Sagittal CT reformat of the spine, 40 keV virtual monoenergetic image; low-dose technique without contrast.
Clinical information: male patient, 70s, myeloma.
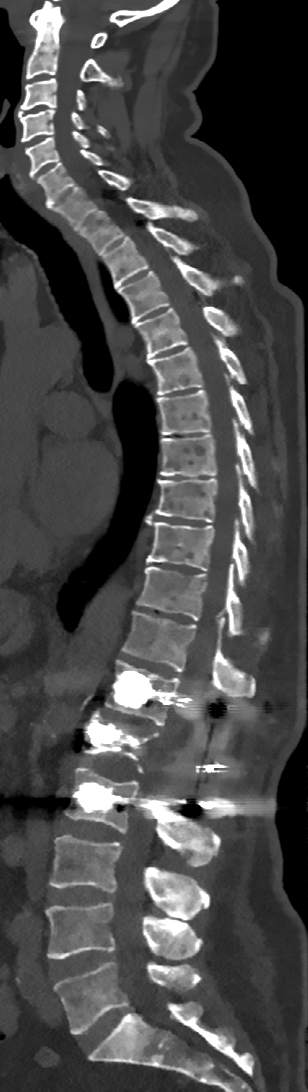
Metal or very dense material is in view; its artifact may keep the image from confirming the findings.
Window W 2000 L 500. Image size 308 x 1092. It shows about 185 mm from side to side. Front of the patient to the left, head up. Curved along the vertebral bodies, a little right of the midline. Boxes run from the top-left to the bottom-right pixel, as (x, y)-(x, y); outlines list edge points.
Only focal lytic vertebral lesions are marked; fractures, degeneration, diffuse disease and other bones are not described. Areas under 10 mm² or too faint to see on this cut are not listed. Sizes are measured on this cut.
Levels shown: C1 to L5.
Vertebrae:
C1: (30, 2)-(107, 47); C2: (27, 7)-(122, 86); C3: (20, 78)-(84, 110); C4: (18, 110)-(107, 140); C5: (25, 131)-(87, 176); C6: (37, 150)-(105, 208); C7: (54, 171)-(130, 230); T1: (80, 197)-(196, 254); T2: (103, 223)-(192, 287); T3: (118, 258)-(242, 321); T4: (136, 307)-(237, 357); T5: (148, 338)-(246, 394); T6: (157, 387)-(252, 434); T7: (160, 422)-(257, 486); T8: (155, 466)-(253, 538); T9: (146, 521)-(247, 582); T10: (137, 565)-(266, 642); T11: (123, 613)-(255, 695); T12: (106, 662)-(189, 724); L1: (84, 716)-(161, 771); L2: (64, 769)-(219, 866); L3: (49, 836)-(209, 920); L4: (46, 902)-(200, 958); L5: (54, 963)-(200, 1033)
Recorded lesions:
Lytic lesion, 0.9 x 0.5 cm, at (167, 461)-(180, 470). 0.7 x 0.6 cm lytic lesion, at (195, 446)-(205, 455).
Summary: two lytic lesions. The largest measures 0.9 x 0.5 cm.